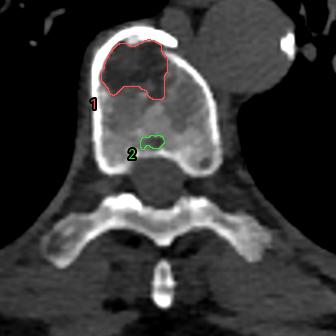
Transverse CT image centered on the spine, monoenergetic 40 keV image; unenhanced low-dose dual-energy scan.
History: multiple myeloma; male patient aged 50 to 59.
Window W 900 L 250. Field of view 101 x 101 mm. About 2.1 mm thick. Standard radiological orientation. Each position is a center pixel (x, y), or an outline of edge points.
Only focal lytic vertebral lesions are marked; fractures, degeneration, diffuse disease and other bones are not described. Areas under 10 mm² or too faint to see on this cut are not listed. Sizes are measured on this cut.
Thoracic spine.
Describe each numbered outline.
1. Focal lytic lesion, 21 x 17 mm, at center (134, 69).
2. Focal lytic lesion, 7 x 4 mm, at center (152, 142).